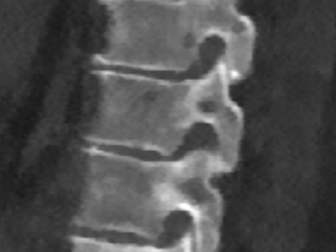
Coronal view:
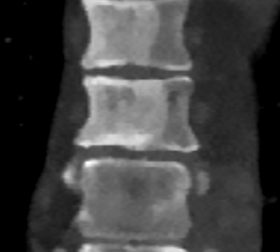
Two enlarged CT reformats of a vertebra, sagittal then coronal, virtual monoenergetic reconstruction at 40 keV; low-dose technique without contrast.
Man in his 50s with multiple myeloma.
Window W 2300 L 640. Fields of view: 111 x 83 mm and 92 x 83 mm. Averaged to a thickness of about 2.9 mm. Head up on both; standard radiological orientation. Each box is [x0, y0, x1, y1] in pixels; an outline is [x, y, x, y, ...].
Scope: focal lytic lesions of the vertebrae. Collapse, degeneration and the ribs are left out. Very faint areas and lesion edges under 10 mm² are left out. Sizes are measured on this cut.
Thoracic spine.
Centered on T9. Neighbors in view: T8, T10 and T11.
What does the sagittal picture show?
- 5 mm focal osteolytic lesion, at [183, 32, 195, 48].
- 7 mm focal osteolytic lesion, at [137, 90, 157, 104].
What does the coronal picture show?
- 6 mm focal osteolytic lesion, at [168, 91, 180, 105].
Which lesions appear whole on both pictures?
Sagittal [137, 90, 157, 104] matches coronal [168, 91, 180, 105]; AP 7 mm, transverse 4 mm, craniocaudal 5 mm.